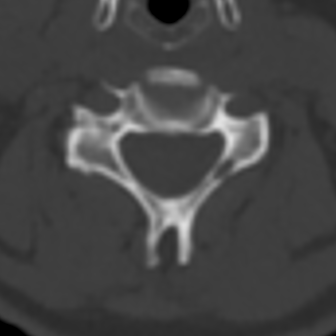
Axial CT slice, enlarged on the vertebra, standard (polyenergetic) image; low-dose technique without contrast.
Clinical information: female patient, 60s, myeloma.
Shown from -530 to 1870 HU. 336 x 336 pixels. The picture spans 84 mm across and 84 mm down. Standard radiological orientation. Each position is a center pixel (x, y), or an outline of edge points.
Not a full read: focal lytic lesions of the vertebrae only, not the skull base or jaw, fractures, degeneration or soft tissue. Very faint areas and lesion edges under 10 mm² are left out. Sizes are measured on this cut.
Region: cervical spine.
Recorded lesions:
No focal lytic lesion is marked on this image.